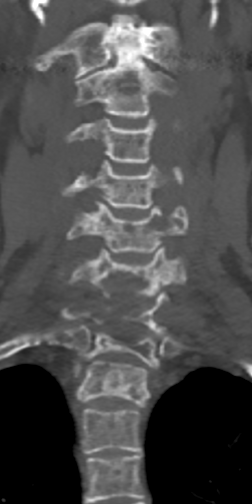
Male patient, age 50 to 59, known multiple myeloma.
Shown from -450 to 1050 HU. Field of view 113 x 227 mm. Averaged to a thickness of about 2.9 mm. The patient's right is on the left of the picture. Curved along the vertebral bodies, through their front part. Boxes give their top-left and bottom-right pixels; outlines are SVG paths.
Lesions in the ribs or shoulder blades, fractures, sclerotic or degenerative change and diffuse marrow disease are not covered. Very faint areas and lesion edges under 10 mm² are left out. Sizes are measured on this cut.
Spine CT, coronal reformat, conventional reconstruction; low-dose technique without contrast.
The image shows C1 to T4.
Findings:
5 x 3 mm lytic lesion, at x1=82 y1=91 x2=93 y2=98. Lytic lesion, 12 x 10 mm, at x1=115 y1=73 x2=139 y2=94. 5 x 3 mm lytic lesion, at x1=114 y1=148 x2=124 y2=154. Lytic lesion, 5 x 3 mm, at x1=134 y1=139 x2=144 y2=146. 5 x 3 mm lytic lesion, at x1=105 y1=177 x2=115 y2=183. 5 x 3 mm lytic lesion, at x1=123 y1=224 x2=134 y2=231. 8 x 5 mm lytic lesion, at x1=145 y1=216 x2=158 y2=230. Lytic lesion, 6 x 3 mm, at x1=99 y1=260 x2=109 y2=270. Lytic lesion, 26 x 22 mm, seen as 3 separate areas, of which the first was measured, outline M117 271L132 275L141 273L148 285L136 289L135 295L154 298V303L143 307L135 316L129 313L122 315L119 319H110L114 307L108 303L110 293L104 288L102 281L110 273Z, outline M123 332L132 335L135 338L134 342L137 345H146L148 347V353L143 354L114 338L113 335Z and x1=125 y1=321 x2=143 y2=329. Lytic lesion, 8 x 5 mm, seen as 2 separate areas, of which the first was measured, x1=93 y1=364 x2=109 y2=376 and x1=95 y1=382 x2=100 y2=391. 10 x 5 mm lytic lesion, at x1=129 y1=377 x2=139 y2=398. Lytic lesion, 8 x 5 mm, at x1=88 y1=414 x2=99 y2=429. Lytic lesion, 15 x 5 mm, at x1=97 y1=482 x2=130 y2=493.
In all, 13 lytic lesions on this image. Largest: 26 x 22 mm.